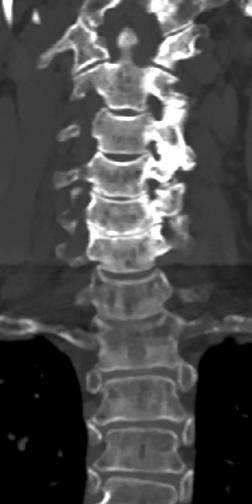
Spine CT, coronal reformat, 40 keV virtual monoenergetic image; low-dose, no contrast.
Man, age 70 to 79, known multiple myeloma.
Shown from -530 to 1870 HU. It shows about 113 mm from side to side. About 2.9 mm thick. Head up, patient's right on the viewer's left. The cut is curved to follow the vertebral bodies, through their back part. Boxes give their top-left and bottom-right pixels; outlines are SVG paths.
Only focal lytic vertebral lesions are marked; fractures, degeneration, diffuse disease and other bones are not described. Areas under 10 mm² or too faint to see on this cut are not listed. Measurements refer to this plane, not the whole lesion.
Vertebrae in view: C1 to T4.
Spine lesions on this image:
- 6 x 4 mm focal osteolytic lesion, at x1=95 y1=276 x2=103 y2=287.
- 8 x 3 mm focal osteolytic lesion, at x1=107 y1=291 x2=114 y2=307.
- 12 x 6 mm focal osteolytic lesion, at x1=152 y1=318 x2=172 y2=337.